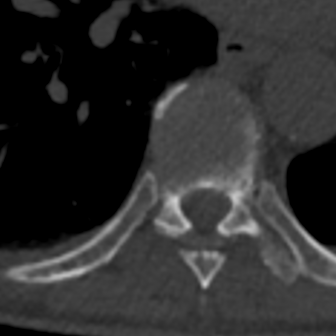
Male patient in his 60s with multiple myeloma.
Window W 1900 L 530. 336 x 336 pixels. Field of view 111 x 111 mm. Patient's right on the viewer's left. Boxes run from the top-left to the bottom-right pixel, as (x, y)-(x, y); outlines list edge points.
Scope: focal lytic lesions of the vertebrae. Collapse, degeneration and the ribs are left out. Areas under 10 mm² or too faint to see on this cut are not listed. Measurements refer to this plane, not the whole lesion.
Axial CT of the spine, zoomed in, conventional reconstruction; low-dose, no contrast.
The slice lies in the thoracic spine.
Spine lesions on this image:
No focal lytic lesion is marked on this image.